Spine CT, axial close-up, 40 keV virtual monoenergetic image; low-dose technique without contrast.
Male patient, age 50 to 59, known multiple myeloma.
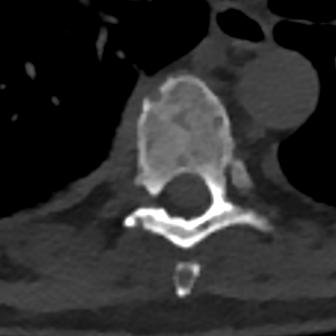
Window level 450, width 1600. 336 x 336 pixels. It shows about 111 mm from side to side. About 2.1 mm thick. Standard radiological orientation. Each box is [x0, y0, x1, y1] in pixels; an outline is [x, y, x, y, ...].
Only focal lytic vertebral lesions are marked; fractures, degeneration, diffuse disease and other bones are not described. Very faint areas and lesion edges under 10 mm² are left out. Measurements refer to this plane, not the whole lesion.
The slice lies in the thoracic spine.
Spine lesions on this image:
Focal lytic lesion, 4 mm, at [149, 93, 160, 101].
Focal lytic lesion, 8 mm, at [173, 108, 190, 130].